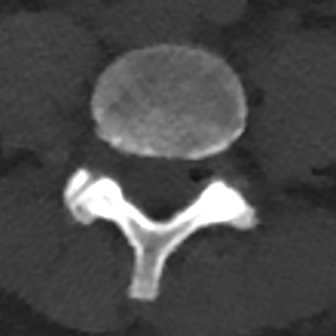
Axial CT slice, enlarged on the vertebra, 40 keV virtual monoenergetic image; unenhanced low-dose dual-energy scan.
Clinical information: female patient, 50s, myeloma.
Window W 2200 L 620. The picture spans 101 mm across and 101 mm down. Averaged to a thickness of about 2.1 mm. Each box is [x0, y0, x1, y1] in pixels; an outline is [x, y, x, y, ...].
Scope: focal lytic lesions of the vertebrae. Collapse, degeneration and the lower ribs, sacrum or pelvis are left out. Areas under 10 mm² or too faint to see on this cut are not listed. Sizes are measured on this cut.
Region: lumbar spine.
Vertebra: [73, 43, 253, 300].
Lesions:
No lytic lesion is recorded on this cut.